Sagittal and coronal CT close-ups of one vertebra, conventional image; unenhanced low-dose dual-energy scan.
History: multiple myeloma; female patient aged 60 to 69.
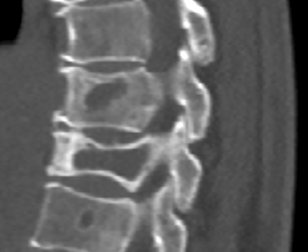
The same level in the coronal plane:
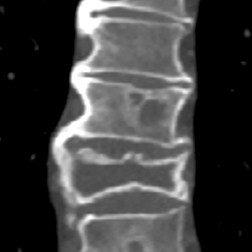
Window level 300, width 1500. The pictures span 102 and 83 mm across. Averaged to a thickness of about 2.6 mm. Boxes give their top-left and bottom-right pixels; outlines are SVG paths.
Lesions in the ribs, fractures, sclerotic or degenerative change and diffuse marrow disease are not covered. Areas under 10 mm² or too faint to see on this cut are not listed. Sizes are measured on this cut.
Thoracic spine.
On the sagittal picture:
15 x 8 mm focal osteolytic lesion, outline M117 80L126 84L123 93L110 98L101 108L88 109L85 100L92 87Z. Focal osteolytic lesion, 25 x 10 mm, outline M145 145L147 146L145 159L137 172L130 177L105 168H78L74 164V156L82 151L86 152L90 149L101 152L129 151L140 149Z. Focal osteolytic lesion, 6 x 4 mm, at x1=80 y1=211 x2=92 y2=228.
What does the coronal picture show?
10 x 8 mm focal osteolytic lesion, outline M150 99L163 104V117L146 126L140 120V108Z. 33 x 11 mm focal osteolytic lesion, outline M78 161L86 165L136 163L151 168L172 165L168 172L171 185L164 187L128 180L87 195L74 187V169Z. Focal osteolytic lesion, partly visible, at x1=127 y1=241 x2=142 y2=251.
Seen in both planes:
Sagittal x1=85 y1=80 x2=126 y2=110 matches coronal x1=140 y1=99 x2=163 y2=126; AP 14 mm, transverse 8 mm, craniocaudal 10 mm.
Sagittal x1=74 y1=145 x2=147 y2=177 matches coronal x1=74 y1=161 x2=172 y2=195; AP 24 mm, transverse 32 mm, craniocaudal 11 mm.